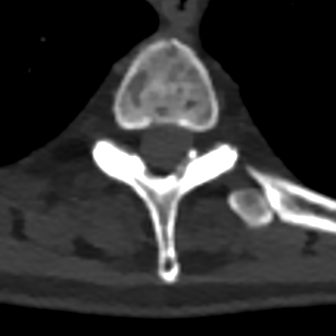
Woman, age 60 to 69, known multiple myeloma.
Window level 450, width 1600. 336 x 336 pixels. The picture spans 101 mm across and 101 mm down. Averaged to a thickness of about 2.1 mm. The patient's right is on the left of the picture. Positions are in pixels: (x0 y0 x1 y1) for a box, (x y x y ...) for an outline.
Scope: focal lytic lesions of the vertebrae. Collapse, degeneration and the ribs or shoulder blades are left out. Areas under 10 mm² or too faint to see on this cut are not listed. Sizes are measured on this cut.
Transverse CT image centered on the spine, virtual monoenergetic reconstruction at 40 keV; low-dose technique without contrast.
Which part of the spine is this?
Thoracic spine.
Levels in the slice: T3 and T4.
Vertebra: (96 39 233 281).
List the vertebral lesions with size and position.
10 x 5 mm focal osteolytic lesion, outline (143 71 145 80 139 93 139 101 135 103 128 86 131 80).